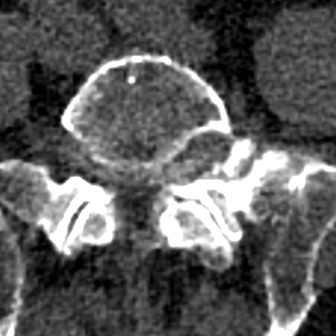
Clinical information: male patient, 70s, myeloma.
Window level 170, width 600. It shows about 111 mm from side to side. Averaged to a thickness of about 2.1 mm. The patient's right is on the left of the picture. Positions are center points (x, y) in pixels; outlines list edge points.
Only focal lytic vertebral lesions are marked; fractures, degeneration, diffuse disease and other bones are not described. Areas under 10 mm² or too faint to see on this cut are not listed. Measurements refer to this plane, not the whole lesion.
Axial CT of the spine, zoomed in, standard (polyenergetic) image; low-dose technique without contrast.
Region: lumbar spine.
The slice passes through L5.
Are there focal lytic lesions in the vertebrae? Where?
[{"label": "focal lytic lesion", "size": "6 x 4 mm", "location": "center (149, 73)"}]